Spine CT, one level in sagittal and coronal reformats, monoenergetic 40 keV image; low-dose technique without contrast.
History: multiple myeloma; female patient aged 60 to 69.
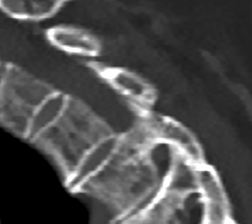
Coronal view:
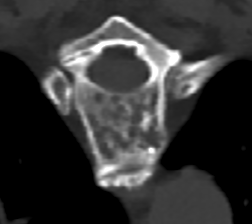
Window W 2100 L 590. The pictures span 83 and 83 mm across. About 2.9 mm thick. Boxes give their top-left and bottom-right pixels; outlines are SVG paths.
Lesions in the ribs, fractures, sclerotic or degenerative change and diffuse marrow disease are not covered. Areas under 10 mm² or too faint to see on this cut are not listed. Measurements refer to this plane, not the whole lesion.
The pictures show the thoracic spine.
Centered on T3. Neighbors in view: T1, T2, T4, T5 and T6.
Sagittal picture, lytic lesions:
9 mm focal lytic lesion, at x1=15 y1=87 x2=40 y2=102. Focal lytic lesion, 13 mm, seen as 2 separate areas, of which the first was measured, outline M53 128L58 129L57 135L67 142L70 149H80L75 161L66 160L62 144L51 136Z and x1=71 y1=116 x2=85 y2=130. 7 mm focal lytic lesion, at x1=98 y1=166 x2=117 y2=181. Partly visible focal lytic lesion, at x1=175 y1=209 x2=194 y2=223.
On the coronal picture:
Focal lytic lesion, 11 mm, seen as 6 separate areas, of which the first was measured, outline M131 126L143 131L152 126L159 135L160 142L156 146L150 144L146 148L141 147L140 139L128 134Z, outline M103 126L112 129L105 131L102 139L112 150L111 158L99 150V144L93 133Z, outline M135 102L144 106L153 103L154 111H143L138 120L132 121L127 117L133 110L130 104Z, x1=102 y1=106 x2=124 y2=119, x1=114 y1=132 x2=127 y2=147 and x1=88 y1=114 x2=98 y2=127.